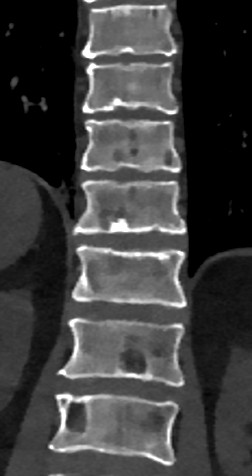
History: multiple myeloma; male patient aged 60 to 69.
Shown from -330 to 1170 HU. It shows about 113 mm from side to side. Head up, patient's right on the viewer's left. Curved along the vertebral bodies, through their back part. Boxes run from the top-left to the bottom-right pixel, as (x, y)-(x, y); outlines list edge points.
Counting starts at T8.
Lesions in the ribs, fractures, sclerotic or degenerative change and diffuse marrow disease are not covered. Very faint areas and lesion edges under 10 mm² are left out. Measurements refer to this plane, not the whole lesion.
Coronal CT reformat of the spine, virtual monoenergetic reconstruction at 40 keV; low-dose, no contrast.
The image shows T8 to L2.
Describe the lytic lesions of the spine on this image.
[{"label": "lytic lesion", "size": "5 mm", "location": "(113, 150)-(120, 160)"},
{"label": "lytic lesion", "size": "10 mm", "location": "(87, 262)-(95, 284)"},
{"label": "lytic lesion", "size": "14 mm", "location": "(120, 343)-(146, 372)"},
{"label": "lytic lesion", "size": "14 mm", "location": "(66, 403)-(84, 431)"}]